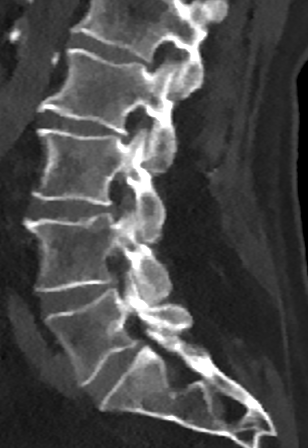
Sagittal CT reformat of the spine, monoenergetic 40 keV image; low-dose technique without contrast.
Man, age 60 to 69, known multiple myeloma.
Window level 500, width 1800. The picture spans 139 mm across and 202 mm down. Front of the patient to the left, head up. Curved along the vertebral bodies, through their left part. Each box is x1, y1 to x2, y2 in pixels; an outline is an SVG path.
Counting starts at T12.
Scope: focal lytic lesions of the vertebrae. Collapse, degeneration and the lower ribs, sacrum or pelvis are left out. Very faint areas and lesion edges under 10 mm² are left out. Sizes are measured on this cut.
Vertebrae in view: T12 to L5.
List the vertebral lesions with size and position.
Focal osteolytic lesion, partly shown, outline M107 0H161L167 4V7L160 14L158 22L148 24L144 35L137 31L132 37L130 31H124L119 27V24L124 22L123 20L117 19L111 25L108 24Z.
Summary: one focal osteolytic lesion.